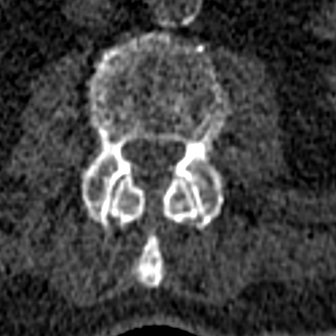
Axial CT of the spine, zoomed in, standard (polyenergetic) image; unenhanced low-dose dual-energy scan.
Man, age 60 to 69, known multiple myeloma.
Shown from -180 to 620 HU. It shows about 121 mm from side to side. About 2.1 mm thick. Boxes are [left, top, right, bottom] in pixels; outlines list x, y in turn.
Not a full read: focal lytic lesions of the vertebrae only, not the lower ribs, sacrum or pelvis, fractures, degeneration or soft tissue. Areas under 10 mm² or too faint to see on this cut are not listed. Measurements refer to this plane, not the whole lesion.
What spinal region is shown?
Region: lumbar spine.
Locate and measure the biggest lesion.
- 2.8 x 1.9 cm lytic lesion, in 2 parts (size of the first), outline [150, 53, 163, 62, 160, 73, 157, 68, 150, 72, 150, 77, 158, 84, 155, 91, 158, 116, 150, 120, 151, 129, 144, 120, 140, 120, 129, 94, 123, 98, 121, 104, 118, 103, 114, 107, 107, 104, 113, 79, 119, 75, 122, 80, 124, 74, 132, 74] and [178, 53, 215, 125].